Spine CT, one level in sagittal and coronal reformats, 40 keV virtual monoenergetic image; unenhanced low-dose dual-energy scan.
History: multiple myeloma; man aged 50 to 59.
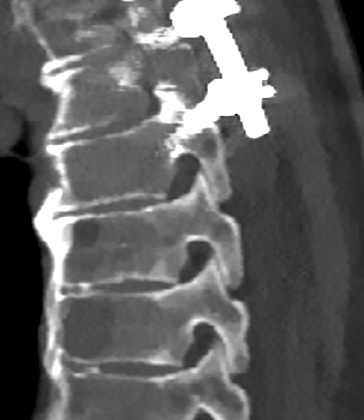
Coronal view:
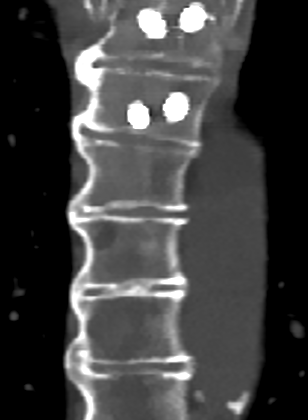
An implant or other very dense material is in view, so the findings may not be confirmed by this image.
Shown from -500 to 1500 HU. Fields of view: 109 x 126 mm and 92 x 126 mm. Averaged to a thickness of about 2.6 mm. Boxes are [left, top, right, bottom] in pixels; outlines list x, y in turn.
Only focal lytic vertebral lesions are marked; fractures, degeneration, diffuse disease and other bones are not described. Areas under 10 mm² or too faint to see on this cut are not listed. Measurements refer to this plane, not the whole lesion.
Region: thoracic spine.
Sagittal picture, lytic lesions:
[{"label": "focal lytic lesion", "size": "11 x 8 mm", "location": "seen as 2 separate areas, of which the first was measured, [67, 253, 101, 278] and [73, 220, 98, 246]"},
{"label": "focal lytic lesion", "size": "19 x 15 mm", "location": "[62, 299, 113, 358]"},
{"label": "focal lytic lesion", "size": "10 x 5 mm", "location": "[67, 384, 84, 416]"}]
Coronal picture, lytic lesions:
[{"label": "focal lytic lesion", "size": "13 x 10 mm", "location": "seen as 2 separate areas, of which the first was measured, [102, 247, 145, 281] and [93, 222, 118, 249]"},
{"label": "focal lytic lesion", "size": "23 x 18 mm", "location": "outline [118, 298, 155, 301, 159, 309, 158, 313, 145, 315, 145, 331, 151, 337, 150, 345, 127, 359, 105, 357, 104, 351, 96, 347, 87, 332, 87, 323, 95, 315, 99, 303]"},
{"label": "focal lytic lesion", "size": "partly visible", "location": "[102, 374, 156, 419]"}]
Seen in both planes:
The lesion at [62, 299, 113, 358] (sagittal) is the one at [87, 298, 159, 359] (coronal): 15 mm front to back, 22 mm side to side, 18 mm tall.